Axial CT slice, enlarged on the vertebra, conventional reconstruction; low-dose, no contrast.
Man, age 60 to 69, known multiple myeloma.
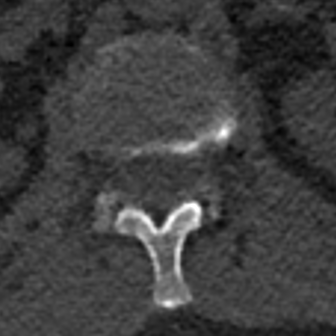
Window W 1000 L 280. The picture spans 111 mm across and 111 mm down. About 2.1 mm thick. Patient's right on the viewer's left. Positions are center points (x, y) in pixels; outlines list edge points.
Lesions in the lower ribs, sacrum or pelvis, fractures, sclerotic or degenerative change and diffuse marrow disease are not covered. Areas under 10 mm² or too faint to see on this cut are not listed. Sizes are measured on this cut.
Lumbar spine.
Levels in the slice: L1 and L2.
Findings:
No lytic lesion is recorded on this cut.